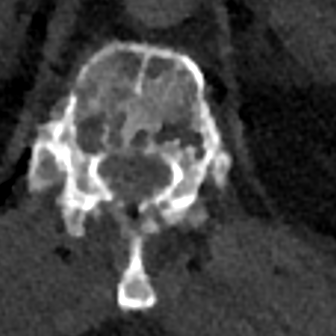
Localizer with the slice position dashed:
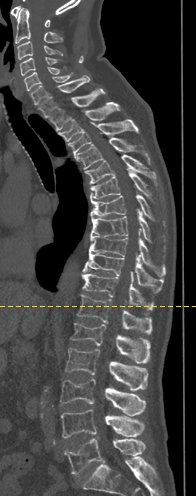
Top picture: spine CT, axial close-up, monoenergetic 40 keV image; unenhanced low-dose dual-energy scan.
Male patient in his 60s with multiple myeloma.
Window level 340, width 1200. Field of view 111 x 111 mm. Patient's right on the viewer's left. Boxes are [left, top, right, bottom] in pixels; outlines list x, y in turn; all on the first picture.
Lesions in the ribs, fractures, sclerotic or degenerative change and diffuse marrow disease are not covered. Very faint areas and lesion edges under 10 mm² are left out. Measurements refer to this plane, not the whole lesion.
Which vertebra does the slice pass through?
Levels in the slice: T11 and T12.
Vertebra: [50, 44, 220, 235].
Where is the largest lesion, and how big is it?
Focal osteolytic lesion, 18 x 11 mm, outline [183, 119, 188, 122, 190, 129, 199, 133, 202, 139, 203, 155, 201, 158, 195, 157, 198, 150, 195, 146, 190, 144, 181, 146, 178, 138, 164, 140, 160, 143, 153, 138, 161, 129, 163, 122, 173, 124].
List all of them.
- Focal osteolytic lesion, 15 x 10 mm, seen as 2 separate areas, of which the first was measured, [76, 112, 105, 152] and [76, 80, 96, 108].
- Focal osteolytic lesion, 11 x 4 mm, outline [121, 113, 125, 116, 122, 125, 117, 130, 120, 144, 116, 146, 109, 139, 109, 134, 112, 130, 112, 119].
- Focal osteolytic lesion, 10 x 7 mm, seen as 2 separate areas, of which the first was measured, [115, 53, 140, 78] and [144, 57, 173, 78].
- Focal osteolytic lesion, 6 x 4 mm, at [133, 130, 146, 145].
- Focal osteolytic lesion, 18 x 11 mm, outline [183, 119, 188, 122, 190, 129, 199, 133, 202, 139, 203, 155, 201, 158, 195, 157, 198, 150, 195, 146, 190, 144, 181, 146, 178, 138, 164, 140, 160, 143, 153, 138, 161, 129, 163, 122, 173, 124].